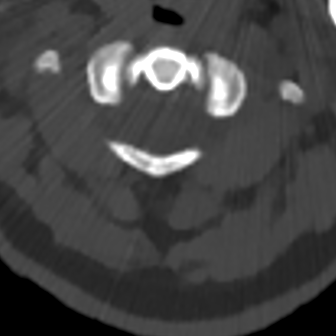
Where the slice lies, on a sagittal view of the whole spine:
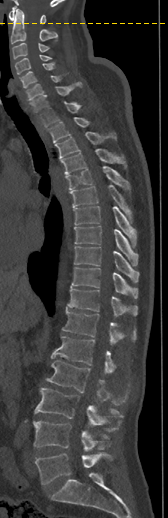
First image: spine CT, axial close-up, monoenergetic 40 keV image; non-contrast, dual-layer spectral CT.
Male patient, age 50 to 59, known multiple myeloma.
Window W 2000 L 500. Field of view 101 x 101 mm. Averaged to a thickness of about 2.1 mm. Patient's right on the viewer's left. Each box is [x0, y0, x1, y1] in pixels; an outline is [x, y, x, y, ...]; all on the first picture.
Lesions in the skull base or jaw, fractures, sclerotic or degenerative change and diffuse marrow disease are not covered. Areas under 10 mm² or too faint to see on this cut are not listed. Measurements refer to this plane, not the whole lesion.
Levels in the slice: C1 and C2.
C1 lies at [35, 41, 301, 173].
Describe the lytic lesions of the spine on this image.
No lytic lesion is recorded on this cut.